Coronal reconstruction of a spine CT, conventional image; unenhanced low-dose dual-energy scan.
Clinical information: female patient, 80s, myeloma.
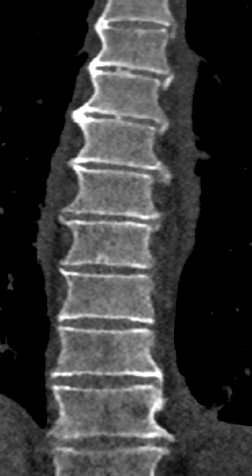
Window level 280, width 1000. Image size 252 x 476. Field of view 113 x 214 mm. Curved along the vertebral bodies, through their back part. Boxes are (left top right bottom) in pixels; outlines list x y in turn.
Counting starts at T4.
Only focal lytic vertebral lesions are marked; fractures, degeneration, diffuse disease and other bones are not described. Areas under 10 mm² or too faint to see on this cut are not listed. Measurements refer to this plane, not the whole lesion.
Levels shown: T4 to L1.
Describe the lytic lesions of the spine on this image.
[{"label": "focal lytic lesion", "size": "4 by 3 mm", "location": "(78 226 87 233)"}]